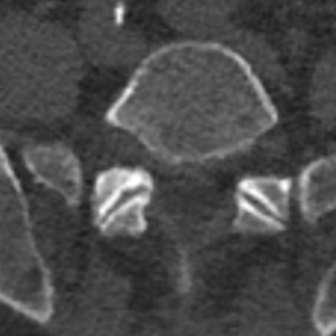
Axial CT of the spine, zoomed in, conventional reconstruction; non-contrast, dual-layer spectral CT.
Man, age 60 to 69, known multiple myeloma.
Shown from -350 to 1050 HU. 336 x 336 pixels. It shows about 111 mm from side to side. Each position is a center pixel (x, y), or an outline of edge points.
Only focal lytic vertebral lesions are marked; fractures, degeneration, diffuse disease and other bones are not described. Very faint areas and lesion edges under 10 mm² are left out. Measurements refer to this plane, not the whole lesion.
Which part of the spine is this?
Lumbar spine.
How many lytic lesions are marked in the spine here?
One lytic lesion.
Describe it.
- Lytic lesion, 5 mm, at center (245, 120).